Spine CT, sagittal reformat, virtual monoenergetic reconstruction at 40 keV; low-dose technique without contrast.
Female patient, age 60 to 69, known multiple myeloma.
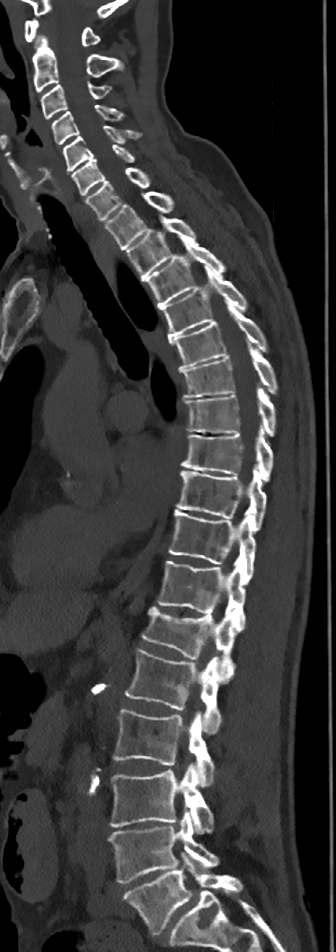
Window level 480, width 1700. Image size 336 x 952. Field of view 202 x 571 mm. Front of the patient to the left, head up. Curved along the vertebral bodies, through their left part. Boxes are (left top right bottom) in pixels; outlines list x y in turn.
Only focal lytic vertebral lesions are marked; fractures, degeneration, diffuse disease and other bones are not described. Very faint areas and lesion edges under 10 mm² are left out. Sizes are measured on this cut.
Levels shown: C1 to L5.
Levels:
C1: (25 21 99 45); C2: (33 47 123 92); C3: (41 83 111 118); C4: (52 105 123 144); C5: (63 126 139 170); C6: (72 145 134 195); C7: (85 167 149 220); T1: (105 192 173 248); T2: (127 217 195 278); T3: (142 237 224 303); T4: (159 266 246 336); T5: (168 301 265 368); T6: (181 349 276 396); T7: (186 390 275 435); T8: (183 430 272 481); T9: (177 468 267 530); T10: (168 511 255 583); T11: (157 560 244 630); T12: (142 607 236 682); L1: (125 649 221 733); L2: (113 710 213 786); L3: (110 764 213 833); L4: (109 813 218 882); L5: (124 860 240 934)
Recorded lesions:
| Finding | Size | Location |
|---|---|---|
| focal osteolytic lesion | 0.4 x 0.3 cm | (52 92 57 98) |
| focal osteolytic lesion | 0.8 x 0.5 cm | (139 257 148 269) |
| focal osteolytic lesion | 1.2 x 0.8 cm | (148 233 161 252) |
| focal osteolytic lesion | 0.8 x 0.4 cm | (198 451 204 463) |
| focal osteolytic lesion | 0.7 x 0.5 cm | (187 494 196 504) |
| focal osteolytic lesion | 1.0 x 0.4 cm | (198 491 206 506) |
| focal osteolytic lesion | 1.9 x 0.7 cm | (197 523 211 553) |
| focal osteolytic lesion | 1.1 x 0.5 cm | (130 721 138 738) |